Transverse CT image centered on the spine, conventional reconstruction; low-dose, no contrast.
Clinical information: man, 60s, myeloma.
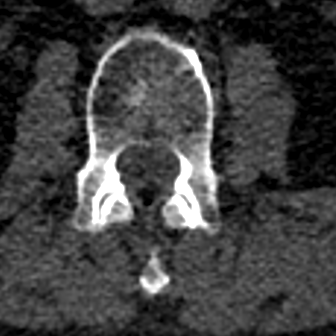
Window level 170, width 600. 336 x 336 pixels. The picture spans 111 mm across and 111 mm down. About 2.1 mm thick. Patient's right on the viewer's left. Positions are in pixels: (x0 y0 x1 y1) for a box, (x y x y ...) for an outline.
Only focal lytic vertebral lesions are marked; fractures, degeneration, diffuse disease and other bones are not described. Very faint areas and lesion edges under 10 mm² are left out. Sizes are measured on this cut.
Lumbar spine.
Lesions:
[{"label": "focal osteolytic lesion", "size": "12 by 8 mm", "location": "(93 92 127 116)"}]